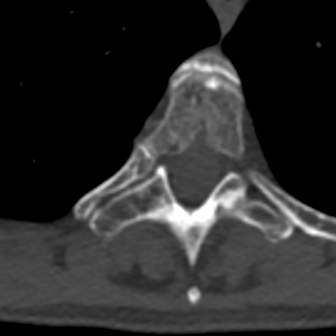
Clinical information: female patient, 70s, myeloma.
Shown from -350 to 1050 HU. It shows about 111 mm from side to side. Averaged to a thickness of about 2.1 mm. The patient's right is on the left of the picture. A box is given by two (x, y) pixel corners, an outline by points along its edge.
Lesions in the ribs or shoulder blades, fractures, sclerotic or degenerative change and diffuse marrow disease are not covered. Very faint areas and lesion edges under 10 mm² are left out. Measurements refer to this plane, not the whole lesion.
Transverse CT image centered on the spine, conventional reconstruction; low-dose technique without contrast.
Region: thoracic spine.
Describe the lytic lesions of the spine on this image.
Osteolytic lesion, 7 by 4 mm, at (185, 89)-(201, 103).